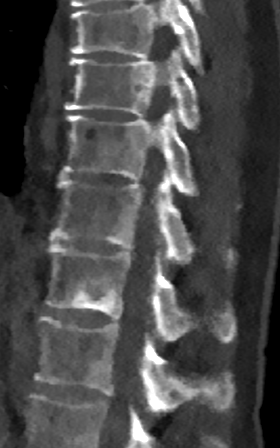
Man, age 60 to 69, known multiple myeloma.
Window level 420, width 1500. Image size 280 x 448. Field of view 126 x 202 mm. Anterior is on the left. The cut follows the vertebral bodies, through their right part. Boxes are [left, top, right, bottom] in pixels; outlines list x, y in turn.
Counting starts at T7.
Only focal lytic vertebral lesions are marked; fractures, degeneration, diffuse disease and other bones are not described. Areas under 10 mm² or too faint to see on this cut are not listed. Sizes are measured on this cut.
Spine CT, sagittal reformat, 40 keV virtual monoenergetic image; low-dose technique without contrast.
Levels shown: T7 to L2.
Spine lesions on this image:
[{"label": "focal osteolytic lesion", "size": "6 x 5 mm", "location": "[85, 129, 96, 139]"},
{"label": "focal osteolytic lesion", "size": "7 x 5 mm", "location": "[55, 279, 65, 293]"}]